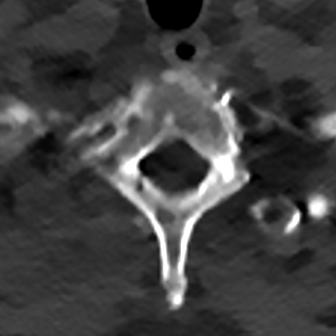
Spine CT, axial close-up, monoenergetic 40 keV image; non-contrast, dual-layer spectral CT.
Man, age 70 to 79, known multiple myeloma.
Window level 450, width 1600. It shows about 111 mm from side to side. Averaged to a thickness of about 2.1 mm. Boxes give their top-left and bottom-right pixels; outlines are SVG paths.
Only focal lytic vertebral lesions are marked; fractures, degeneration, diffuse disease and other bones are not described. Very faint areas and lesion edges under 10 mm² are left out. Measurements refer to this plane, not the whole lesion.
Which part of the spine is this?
The slice lies in the cervical and thoracic spine.
The vertebra's cross-section is at x1=57 y1=100 x2=248 y2=306.
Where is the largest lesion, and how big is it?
Lytic lesion, 8 x 5 mm, seen as 3 separate areas, of which the first was measured, x1=175 y1=115 x2=198 y2=131, x1=208 y1=112 x2=221 y2=134 and x1=154 y1=112 x2=162 y2=130.
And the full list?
Lytic lesion, 5 x 3 mm, at x1=128 y1=117 x2=139 y2=128.
Lytic lesion, 8 x 5 mm, seen as 3 separate areas, of which the first was measured, x1=175 y1=115 x2=198 y2=131, x1=208 y1=112 x2=221 y2=134 and x1=154 y1=112 x2=162 y2=130.